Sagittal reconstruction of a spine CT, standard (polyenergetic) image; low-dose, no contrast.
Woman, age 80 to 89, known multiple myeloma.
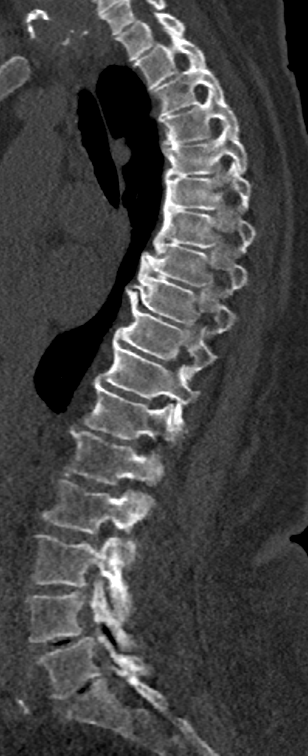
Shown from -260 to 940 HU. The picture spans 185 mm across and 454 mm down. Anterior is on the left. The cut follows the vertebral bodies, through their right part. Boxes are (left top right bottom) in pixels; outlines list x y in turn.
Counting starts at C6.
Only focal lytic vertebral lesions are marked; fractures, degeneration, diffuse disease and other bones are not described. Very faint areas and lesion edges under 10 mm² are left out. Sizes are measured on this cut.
The image shows C6 to L5.
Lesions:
| Label | Size on this cut | Position |
|---|---|---|
| lytic lesion | 6 by 4 mm | (180 85 187 92) |
| lytic lesion | 7 by 5 mm | (180 389 190 398) |